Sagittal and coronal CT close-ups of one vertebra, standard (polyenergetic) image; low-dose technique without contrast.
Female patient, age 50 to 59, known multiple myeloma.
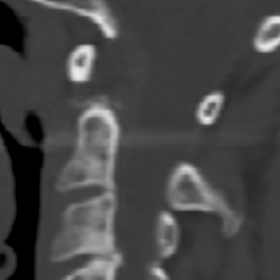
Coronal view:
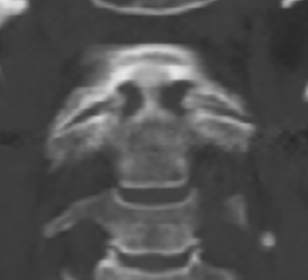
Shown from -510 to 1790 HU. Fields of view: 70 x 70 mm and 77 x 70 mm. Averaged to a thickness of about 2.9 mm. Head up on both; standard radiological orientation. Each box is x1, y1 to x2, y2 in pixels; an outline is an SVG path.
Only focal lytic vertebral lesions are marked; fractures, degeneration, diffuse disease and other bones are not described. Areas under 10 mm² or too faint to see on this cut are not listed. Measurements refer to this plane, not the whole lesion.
Cervical spine.
Centered on C2. Neighbors in view: C1, C3 and C4.
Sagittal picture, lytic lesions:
No lytic lesion is recorded on this cut.
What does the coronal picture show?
No focal lytic lesion is marked on this image.